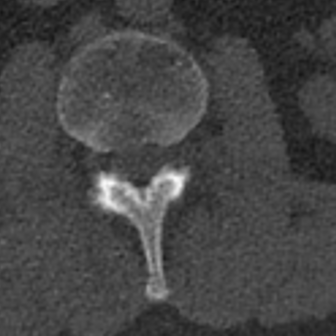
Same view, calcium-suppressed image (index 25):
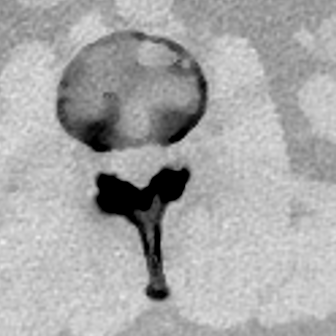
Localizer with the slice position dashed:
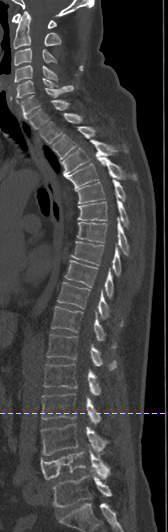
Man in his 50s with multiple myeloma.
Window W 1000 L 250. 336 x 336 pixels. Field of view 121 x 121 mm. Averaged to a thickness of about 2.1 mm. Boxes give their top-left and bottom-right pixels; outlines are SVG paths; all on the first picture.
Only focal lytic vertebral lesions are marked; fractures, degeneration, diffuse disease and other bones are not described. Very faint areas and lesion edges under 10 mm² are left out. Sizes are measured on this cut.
First image: spine CT, axial close-up, 120 keV virtual monoenergetic image; unenhanced low-dose dual-energy scan.
Level: L2.
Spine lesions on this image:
1.5 x 0.9 cm osteolytic lesion, at x1=137 y1=41 x2=178 y2=67.
Summary: one osteolytic lesion.